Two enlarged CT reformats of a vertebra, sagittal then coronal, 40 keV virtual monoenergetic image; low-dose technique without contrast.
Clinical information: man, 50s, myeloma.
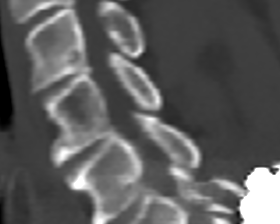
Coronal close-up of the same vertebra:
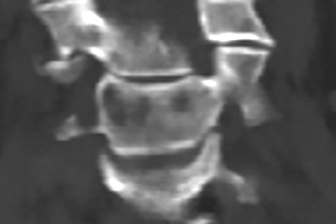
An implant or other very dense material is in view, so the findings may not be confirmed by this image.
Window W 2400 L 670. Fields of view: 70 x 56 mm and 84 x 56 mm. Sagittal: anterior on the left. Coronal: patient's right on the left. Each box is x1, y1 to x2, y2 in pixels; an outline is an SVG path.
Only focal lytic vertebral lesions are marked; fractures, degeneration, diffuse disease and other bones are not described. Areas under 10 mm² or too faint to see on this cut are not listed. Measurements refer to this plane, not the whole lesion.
The pictures show the cervical spine.
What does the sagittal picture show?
- 9 by 6 mm focal lytic lesion, at x1=63 y1=89 x2=86 y2=124.
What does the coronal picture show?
13 by 9 mm focal lytic lesion, at x1=103 y1=88 x2=148 y2=125.
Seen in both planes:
Sagittal x1=63 y1=89 x2=86 y2=124 matches coronal x1=103 y1=88 x2=148 y2=125; AP 6 mm, transverse 11 mm, craniocaudal 9 mm.